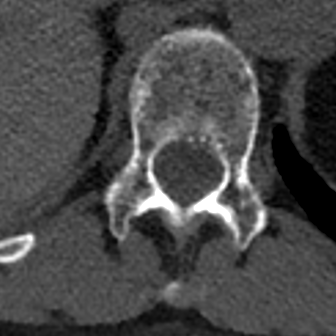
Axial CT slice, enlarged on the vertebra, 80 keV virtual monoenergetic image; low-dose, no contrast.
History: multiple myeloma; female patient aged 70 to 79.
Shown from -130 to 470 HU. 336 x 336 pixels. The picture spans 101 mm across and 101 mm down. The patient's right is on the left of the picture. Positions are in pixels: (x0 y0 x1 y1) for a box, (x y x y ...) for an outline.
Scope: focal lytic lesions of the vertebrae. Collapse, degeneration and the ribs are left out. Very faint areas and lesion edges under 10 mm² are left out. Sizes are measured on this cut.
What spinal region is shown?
Region: thoracic spine.
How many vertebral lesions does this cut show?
One focal lytic lesion.
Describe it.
4 x 3 mm focal lytic lesion, at (140 139 152 151).